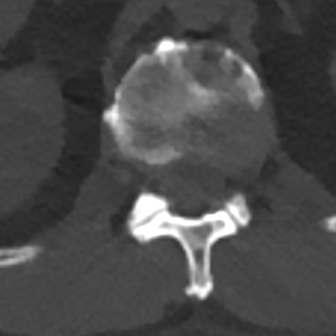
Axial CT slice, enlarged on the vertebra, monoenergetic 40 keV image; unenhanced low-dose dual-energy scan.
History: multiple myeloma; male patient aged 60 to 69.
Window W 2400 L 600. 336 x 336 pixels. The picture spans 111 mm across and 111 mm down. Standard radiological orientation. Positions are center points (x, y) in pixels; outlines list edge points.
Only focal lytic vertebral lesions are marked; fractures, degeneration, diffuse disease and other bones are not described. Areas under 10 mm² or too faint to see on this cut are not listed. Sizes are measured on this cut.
Thoracic and lumbar spine.
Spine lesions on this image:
No focal lytic lesion is marked on this image.